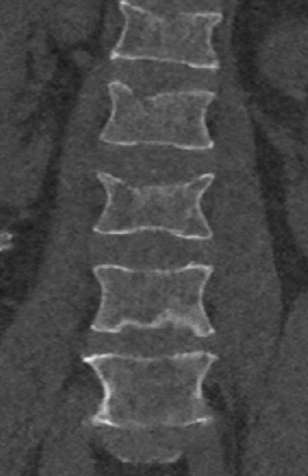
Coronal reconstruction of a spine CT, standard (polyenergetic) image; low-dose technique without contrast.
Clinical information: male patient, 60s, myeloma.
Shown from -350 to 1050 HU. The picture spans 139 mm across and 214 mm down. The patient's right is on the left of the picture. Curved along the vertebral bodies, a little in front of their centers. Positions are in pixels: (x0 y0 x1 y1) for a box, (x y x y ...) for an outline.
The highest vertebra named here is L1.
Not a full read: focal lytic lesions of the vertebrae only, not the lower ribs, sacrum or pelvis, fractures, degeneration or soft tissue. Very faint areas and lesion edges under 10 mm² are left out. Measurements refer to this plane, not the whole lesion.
Levels shown: L1 to L5.
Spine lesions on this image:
13 x 8 mm focal osteolytic lesion, at (123 25 144 46). 10 x 8 mm focal osteolytic lesion, at (115 210 132 229). 6 x 4 mm focal osteolytic lesion, at (132 273 144 281). 20 x 11 mm focal osteolytic lesion, at (162 269 203 295). Focal osteolytic lesion, 13 x 6 mm, at (147 359 175 372).
Total: five focal osteolytic lesions. The largest measures 20 x 11 mm.